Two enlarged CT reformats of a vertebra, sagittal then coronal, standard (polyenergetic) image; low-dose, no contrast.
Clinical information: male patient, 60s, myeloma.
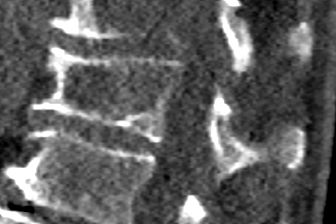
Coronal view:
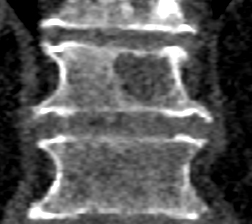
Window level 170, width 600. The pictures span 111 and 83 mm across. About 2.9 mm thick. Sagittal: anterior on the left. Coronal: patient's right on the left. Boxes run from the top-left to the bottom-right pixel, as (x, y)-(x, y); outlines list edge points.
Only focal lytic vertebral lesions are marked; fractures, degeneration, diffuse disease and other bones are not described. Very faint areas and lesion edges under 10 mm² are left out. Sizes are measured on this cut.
Thoracic and lumbar spine.
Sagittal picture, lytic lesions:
Partly shown focal lytic lesion, outline (93, 0) (175, 0) (175, 7) (172, 22) (165, 32) (120, 32) (111, 26) (104, 30) (99, 28).
18 x 15 mm focal lytic lesion, at (65, 64)-(116, 110).
12 x 5 mm focal lytic lesion, outline (72, 162) (82, 163) (77, 168) (79, 180) (76, 197) (72, 194) (63, 194) (69, 189) (66, 185) (72, 174) (67, 165).
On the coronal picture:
- Partly shown focal lytic lesion, at (132, 0)-(148, 12).
- 20 x 17 mm focal lytic lesion, at (113, 54)-(170, 105).
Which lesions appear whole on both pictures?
The lesion at (65, 64)-(116, 110) (sagittal) is the one at (113, 54)-(170, 105) (coronal): 17 mm front to back, 19 mm side to side, 17 mm tall.